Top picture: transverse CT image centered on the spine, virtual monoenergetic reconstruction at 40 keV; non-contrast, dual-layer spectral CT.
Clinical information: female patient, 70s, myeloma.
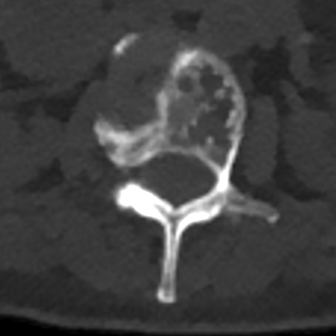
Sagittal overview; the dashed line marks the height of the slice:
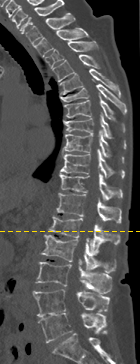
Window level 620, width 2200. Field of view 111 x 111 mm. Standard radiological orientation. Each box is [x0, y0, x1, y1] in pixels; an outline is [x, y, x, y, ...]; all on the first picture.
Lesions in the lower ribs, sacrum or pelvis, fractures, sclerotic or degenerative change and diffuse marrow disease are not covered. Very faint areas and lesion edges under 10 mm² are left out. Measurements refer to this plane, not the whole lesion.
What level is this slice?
The slice passes through L1.
L1 lies at [96, 48, 276, 302].
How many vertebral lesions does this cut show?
One lytic lesion.
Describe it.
32 by 14 mm lytic lesion, in 2 parts (size of the first), outline [204, 66, 209, 66, 212, 74, 222, 76, 222, 85, 213, 93, 216, 98, 224, 98, 227, 87, 231, 88, 228, 94, 231, 108, 224, 124, 228, 129, 228, 150, 221, 162, 215, 159, 215, 155, 222, 154, 223, 150, 215, 144, 212, 136, 207, 136, 202, 145, 191, 141, 188, 135, 188, 126, 194, 125, 200, 114, 213, 109, 207, 101, 200, 99, 200, 96, 205, 94, 200, 82, 200, 70] and [179, 75, 193, 91].